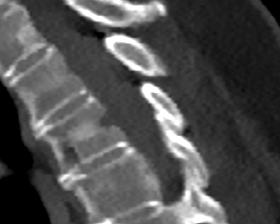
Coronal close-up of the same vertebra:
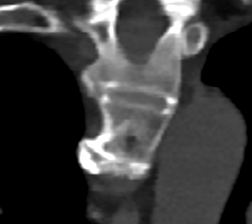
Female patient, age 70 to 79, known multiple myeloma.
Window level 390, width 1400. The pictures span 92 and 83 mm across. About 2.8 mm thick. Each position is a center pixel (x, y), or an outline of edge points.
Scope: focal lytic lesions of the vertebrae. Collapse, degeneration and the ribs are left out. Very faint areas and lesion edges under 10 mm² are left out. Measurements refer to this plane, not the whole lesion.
Spine CT, one level in sagittal and coronal reformats, virtual monoenergetic reconstruction at 40 keV; low-dose, no contrast.
Thoracic spine.
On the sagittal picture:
- 0.9 x 0.5 cm osteolytic lesion, at center (70, 151).
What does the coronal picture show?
- 0.5 x 0.4 cm osteolytic lesion, at center (129, 142).
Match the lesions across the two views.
Sagittal center (70, 151) matches coronal center (129, 142); AP 6 mm, transverse 4 mm, craniocaudal 7 mm.